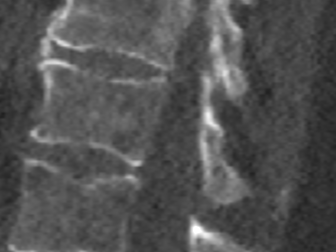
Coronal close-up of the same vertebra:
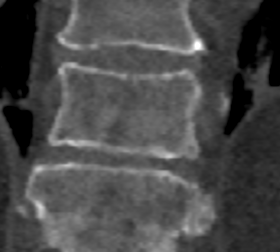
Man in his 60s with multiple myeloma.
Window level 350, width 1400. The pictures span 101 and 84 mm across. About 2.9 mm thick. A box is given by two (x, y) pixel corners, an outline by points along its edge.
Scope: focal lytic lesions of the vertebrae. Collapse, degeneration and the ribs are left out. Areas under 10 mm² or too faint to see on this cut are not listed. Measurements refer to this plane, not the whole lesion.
Two enlarged CT reformats of a vertebra, sagittal then coronal, conventional image; unenhanced low-dose dual-energy scan.
The pictures show the thoracic spine.
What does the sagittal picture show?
11 x 5 mm focal osteolytic lesion, seen as 2 separate areas, of which the first was measured, (124, 4)-(160, 20) and (107, 0)-(144, 15). 9 x 6 mm focal osteolytic lesion, at (112, 131)-(140, 149).
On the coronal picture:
Focal osteolytic lesion, partly visible, at (78, 0)-(108, 17); attenuation near 80 HU. 7 x 5 mm focal osteolytic lesion, at (105, 122)-(122, 141).
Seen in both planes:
Sagittal (112, 131)-(140, 149) matches coronal (105, 122)-(122, 141); AP 8 mm, transverse 5 mm, craniocaudal 6 mm.